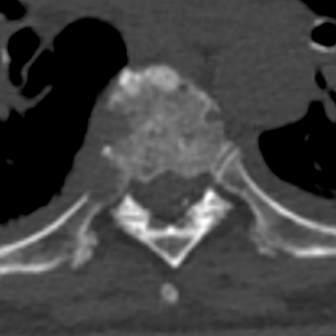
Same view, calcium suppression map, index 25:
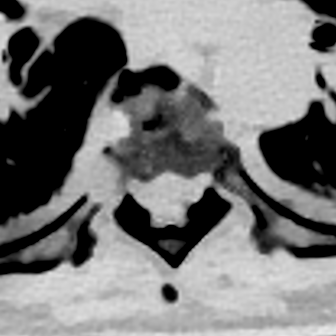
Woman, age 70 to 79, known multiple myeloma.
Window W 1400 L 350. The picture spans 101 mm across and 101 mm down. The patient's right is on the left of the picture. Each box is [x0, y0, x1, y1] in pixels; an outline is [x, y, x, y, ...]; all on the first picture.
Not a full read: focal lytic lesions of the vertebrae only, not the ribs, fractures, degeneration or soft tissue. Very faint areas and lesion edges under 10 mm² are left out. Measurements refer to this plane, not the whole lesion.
First image: axial CT of the spine, zoomed in, conventional image; low-dose technique without contrast.
The slice lies in the thoracic spine.
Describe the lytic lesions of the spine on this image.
- Osteolytic lesion, 10 mm, outline [112, 111, 124, 114, 130, 127, 128, 135, 120, 137, 115, 142, 110, 141, 113, 131, 110, 122]; about 60 HU inside.